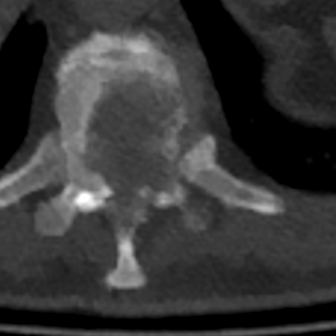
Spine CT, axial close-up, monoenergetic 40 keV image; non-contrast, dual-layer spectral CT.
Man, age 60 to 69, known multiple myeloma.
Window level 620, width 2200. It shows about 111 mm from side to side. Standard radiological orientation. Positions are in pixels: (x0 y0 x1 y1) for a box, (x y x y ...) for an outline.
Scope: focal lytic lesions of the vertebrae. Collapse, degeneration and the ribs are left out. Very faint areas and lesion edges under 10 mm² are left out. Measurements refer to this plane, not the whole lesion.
Thoracic spine.
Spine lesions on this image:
Lytic lesion, 17 by 14 mm, outline (115 94 120 95 126 101 125 108 128 113 126 118 131 122 131 126 125 129 124 140 101 142 94 131 88 130 88 121 98 117 100 104 107 102).
Summary: one lytic lesion.